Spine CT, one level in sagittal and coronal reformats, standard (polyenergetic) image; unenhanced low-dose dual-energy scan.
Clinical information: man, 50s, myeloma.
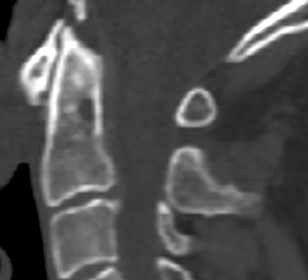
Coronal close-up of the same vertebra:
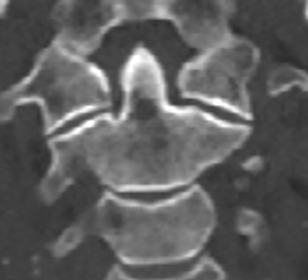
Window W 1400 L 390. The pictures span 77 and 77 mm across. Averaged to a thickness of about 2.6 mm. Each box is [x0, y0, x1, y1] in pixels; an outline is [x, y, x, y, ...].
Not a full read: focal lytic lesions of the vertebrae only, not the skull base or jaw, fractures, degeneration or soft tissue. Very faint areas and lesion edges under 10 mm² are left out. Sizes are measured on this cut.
Cervical spine.
Centered on C2. Also in view: C1, C3 and C4.
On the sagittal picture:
Focal osteolytic lesion, 5 x 3 mm, at [78, 98, 91, 119].
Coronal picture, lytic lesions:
Focal osteolytic lesion, 8 x 5 mm, outline [135, 91, 141, 98, 153, 101, 156, 107, 154, 117, 147, 120, 136, 117].
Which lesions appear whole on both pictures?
The lesion at [78, 98, 91, 119] (sagittal) is the one at [133, 91, 156, 120] (coronal): 3 mm front to back, 6 mm side to side, 7 mm tall.